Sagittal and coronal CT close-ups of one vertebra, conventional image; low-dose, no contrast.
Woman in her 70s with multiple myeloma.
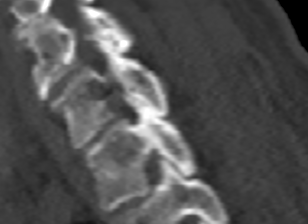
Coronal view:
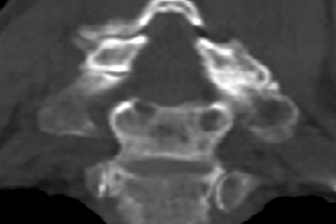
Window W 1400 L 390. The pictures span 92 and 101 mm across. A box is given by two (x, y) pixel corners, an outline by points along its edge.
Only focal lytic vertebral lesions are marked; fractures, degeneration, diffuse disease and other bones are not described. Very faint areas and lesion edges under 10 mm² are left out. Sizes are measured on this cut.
The pictures show the cervical and thoracic spine.
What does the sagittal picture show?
Focal osteolytic lesion, 7 by 6 mm, at (87, 81)-(108, 100).
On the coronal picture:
Focal osteolytic lesion, 6 by 4 mm, at (200, 111)-(217, 130).
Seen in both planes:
Sagittal (87, 81)-(108, 100) matches coronal (200, 111)-(217, 130); AP 6 mm, transverse 5 mm, craniocaudal 6 mm.